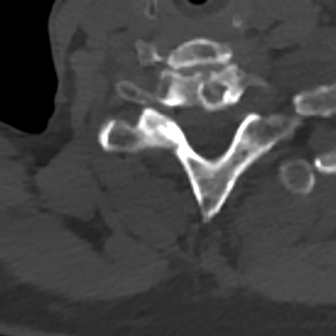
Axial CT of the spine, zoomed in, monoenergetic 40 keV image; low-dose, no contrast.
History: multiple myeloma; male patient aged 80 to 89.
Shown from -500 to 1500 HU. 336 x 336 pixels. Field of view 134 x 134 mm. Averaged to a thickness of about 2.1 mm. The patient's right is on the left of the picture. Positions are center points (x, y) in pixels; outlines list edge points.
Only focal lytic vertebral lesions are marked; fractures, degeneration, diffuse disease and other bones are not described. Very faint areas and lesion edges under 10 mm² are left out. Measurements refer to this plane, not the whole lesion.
Region: cervical and thoracic spine.
Recorded lesions:
[{"label": "osteolytic lesion", "size": "7 by 5 mm", "location": "center (206, 50)"},
{"label": "osteolytic lesion", "size": "7 by 3 mm", "location": "center (164, 87)"},
{"label": "osteolytic lesion", "size": "10 by 7 mm", "location": "center (215, 93)"}]